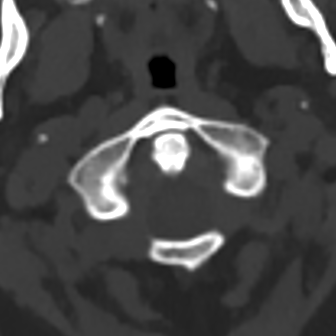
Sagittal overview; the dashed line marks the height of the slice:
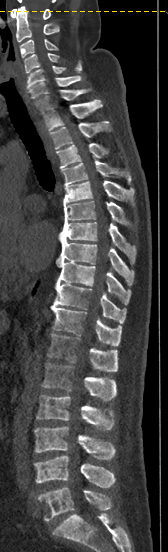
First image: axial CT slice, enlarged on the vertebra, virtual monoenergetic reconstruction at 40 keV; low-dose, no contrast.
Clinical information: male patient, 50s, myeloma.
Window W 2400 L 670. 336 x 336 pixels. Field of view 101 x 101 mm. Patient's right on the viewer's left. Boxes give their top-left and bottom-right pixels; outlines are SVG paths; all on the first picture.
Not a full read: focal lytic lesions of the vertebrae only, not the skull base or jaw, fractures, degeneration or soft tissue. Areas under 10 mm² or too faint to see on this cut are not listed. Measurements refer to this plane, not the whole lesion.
Levels in the slice: C1 and C2.
The vertebra's cross-section is at x1=68 y1=105 x2=267 y2=270.
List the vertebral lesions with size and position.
No lytic lesion was outlined on this cut.